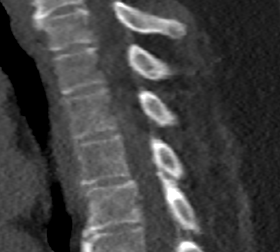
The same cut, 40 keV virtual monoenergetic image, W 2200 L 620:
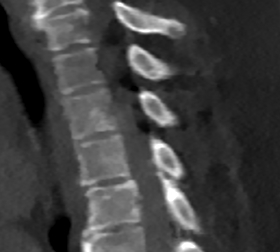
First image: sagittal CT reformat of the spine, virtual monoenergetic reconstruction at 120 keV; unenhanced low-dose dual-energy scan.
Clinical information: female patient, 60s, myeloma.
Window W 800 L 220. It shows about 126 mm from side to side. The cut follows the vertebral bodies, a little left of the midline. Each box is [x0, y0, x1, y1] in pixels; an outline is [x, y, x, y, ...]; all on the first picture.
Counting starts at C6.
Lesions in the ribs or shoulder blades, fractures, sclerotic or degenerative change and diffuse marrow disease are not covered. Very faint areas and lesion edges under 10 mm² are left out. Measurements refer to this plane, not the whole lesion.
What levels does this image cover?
Levels shown: C6 to T5.
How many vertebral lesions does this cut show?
One focal osteolytic lesion.
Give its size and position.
- Focal osteolytic lesion, 0.8 x 0.5 cm, at [72, 17, 86, 30].